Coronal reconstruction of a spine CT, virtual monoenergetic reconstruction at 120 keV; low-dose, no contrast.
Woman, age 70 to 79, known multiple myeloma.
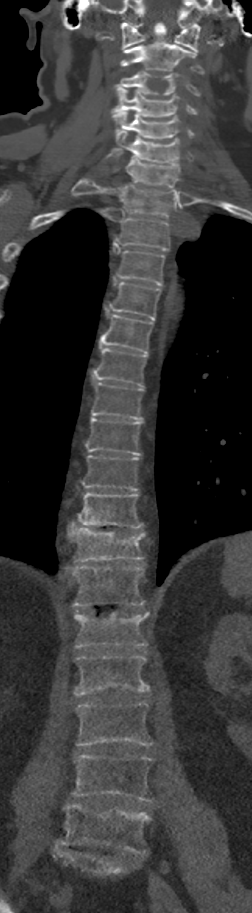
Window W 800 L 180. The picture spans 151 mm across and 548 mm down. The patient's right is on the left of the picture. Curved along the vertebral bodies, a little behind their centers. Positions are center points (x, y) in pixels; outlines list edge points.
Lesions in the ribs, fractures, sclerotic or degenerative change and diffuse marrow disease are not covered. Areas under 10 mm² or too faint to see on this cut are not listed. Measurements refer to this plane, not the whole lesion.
Vertebrae in view: C1 to L5.
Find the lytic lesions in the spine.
Osteolytic lesion, 13 mm, at center (157, 86).
Osteolytic lesion, 11 mm, at center (116, 337).
Osteolytic lesion, 5 mm, at center (98, 427).